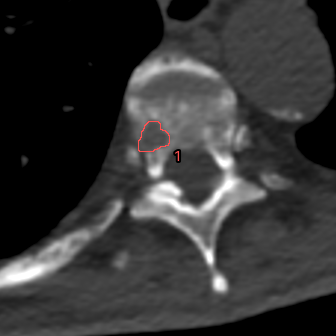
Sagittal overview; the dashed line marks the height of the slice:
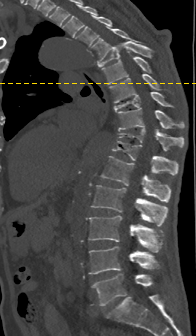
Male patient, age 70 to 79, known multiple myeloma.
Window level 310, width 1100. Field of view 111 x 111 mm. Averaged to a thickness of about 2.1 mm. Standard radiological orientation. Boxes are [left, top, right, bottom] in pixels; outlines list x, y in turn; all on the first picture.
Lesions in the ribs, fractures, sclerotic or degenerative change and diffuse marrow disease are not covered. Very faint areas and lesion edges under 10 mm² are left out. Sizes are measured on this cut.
First image: spine CT, axial close-up, conventional image; low-dose technique without contrast.
Levels in the slice: T7 and T8.
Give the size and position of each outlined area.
1. 11 x 9 mm lytic lesion, at [139, 122, 168, 150].